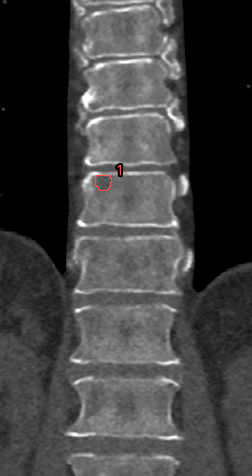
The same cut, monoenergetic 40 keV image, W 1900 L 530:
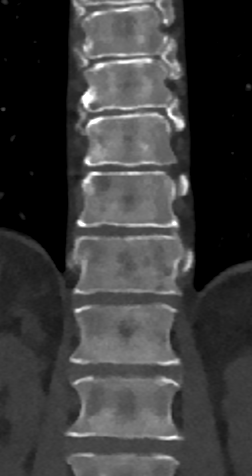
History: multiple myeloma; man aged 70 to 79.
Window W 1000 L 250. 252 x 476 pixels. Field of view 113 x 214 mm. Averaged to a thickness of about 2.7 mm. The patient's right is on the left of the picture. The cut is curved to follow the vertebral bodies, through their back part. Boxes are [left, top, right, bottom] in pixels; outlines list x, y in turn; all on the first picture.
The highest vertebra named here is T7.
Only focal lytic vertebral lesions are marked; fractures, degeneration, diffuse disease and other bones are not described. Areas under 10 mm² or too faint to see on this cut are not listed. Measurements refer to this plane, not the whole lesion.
First image: spine CT, coronal reformat, standard (polyenergetic) image; non-contrast, dual-layer spectral CT.
The image shows T7 to L3.
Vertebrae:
T7: [82, 0, 152, 3]; T8: [82, 5, 165, 58]; T9: [82, 59, 171, 110]; T10: [84, 113, 175, 165]; T11: [78, 172, 177, 226]; T12: [74, 235, 183, 293]; L1: [70, 303, 179, 364]; L2: [66, 377, 180, 439]; L3: [68, 454, 178, 475]
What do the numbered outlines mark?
1. 7 by 6 mm lytic lesion, at [96, 176, 110, 189].